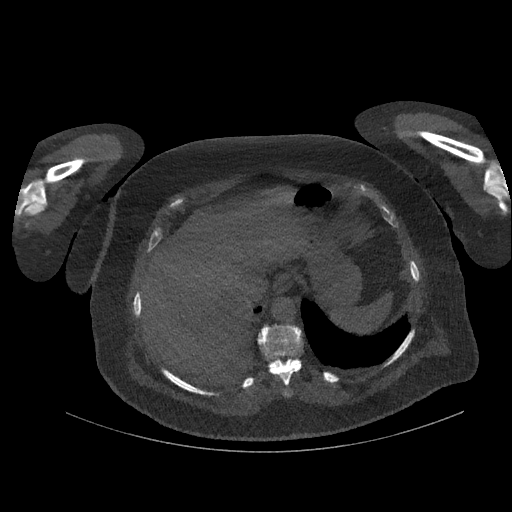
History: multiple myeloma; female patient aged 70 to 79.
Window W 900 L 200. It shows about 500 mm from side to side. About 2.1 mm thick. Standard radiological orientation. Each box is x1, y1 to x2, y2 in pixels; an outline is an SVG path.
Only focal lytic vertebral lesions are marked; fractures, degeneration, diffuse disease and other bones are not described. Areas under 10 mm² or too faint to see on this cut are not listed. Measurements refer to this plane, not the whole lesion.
Transverse CT image of the body, monoenergetic 80 keV image; non-contrast, dual-layer spectral CT.
Region: thoracic spine.
Lesions:
No lytic lesion is recorded on this cut.